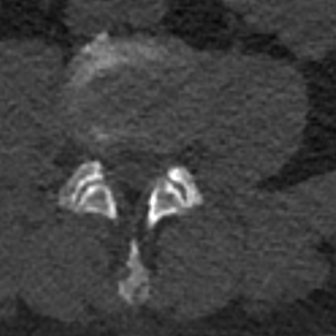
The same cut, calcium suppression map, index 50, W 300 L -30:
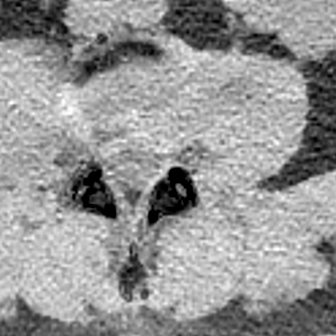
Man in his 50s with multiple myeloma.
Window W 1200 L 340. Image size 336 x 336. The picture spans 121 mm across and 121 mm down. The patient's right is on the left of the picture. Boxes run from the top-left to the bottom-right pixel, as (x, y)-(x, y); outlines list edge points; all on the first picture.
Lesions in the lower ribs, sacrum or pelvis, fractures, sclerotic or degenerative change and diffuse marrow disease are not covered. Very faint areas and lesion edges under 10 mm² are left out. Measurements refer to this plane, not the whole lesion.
First image: spine CT, axial close-up, conventional reconstruction; non-contrast, dual-layer spectral CT.
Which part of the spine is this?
Region: lumbar spine.
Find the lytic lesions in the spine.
No focal lytic lesion is marked on this image.